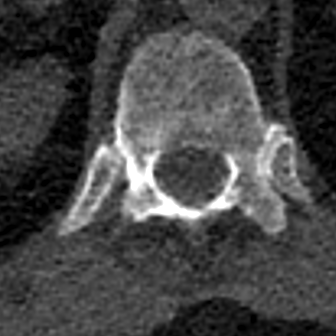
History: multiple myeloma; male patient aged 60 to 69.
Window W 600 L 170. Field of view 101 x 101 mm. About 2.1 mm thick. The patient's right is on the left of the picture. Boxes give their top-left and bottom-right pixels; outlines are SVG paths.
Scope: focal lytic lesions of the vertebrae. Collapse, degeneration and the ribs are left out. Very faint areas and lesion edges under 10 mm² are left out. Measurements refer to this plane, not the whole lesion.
Transverse CT image centered on the spine, monoenergetic 80 keV image; unenhanced low-dose dual-energy scan.
Region: thoracic spine.
Vertebra: x1=114 y1=33 x2=286 y2=234.
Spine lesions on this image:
Lytic lesion, 11 mm, at x1=199 y1=79 x2=230 y2=110.
In all, one lytic lesion on this image.